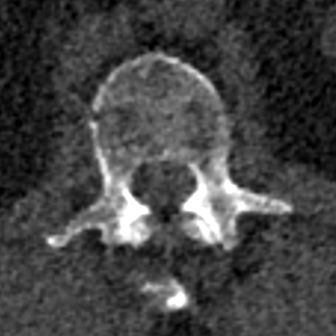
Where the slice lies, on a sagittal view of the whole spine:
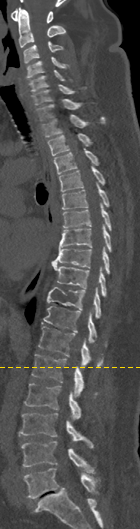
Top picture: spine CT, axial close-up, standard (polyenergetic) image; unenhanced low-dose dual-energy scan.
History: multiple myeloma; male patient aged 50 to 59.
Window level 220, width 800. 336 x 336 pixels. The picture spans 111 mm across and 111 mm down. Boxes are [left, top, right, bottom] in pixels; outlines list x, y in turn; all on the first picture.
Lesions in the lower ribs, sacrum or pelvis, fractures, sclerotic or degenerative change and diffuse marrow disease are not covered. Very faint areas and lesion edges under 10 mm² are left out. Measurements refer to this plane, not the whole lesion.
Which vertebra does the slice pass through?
The slice cuts parts of T12 and L1.
Vertebra: [49, 54, 290, 249].
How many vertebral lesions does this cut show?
Three lytic lesions.
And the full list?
- Lytic lesion, 7 x 4 mm, at [114, 108, 130, 121].
- Lytic lesion, 12 x 8 mm, outline [156, 61, 165, 67, 161, 74, 171, 84, 162, 97, 161, 91, 156, 86, 146, 84, 146, 77].
- Lytic lesion, 8 x 5 mm, seen as 2 separate areas, of which the first was measured, [188, 137, 212, 151] and [188, 102, 202, 118].